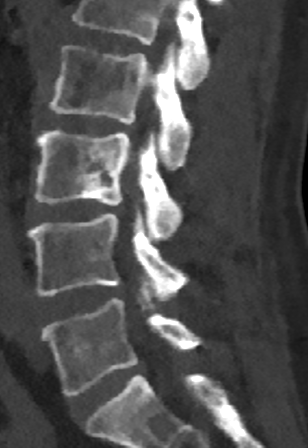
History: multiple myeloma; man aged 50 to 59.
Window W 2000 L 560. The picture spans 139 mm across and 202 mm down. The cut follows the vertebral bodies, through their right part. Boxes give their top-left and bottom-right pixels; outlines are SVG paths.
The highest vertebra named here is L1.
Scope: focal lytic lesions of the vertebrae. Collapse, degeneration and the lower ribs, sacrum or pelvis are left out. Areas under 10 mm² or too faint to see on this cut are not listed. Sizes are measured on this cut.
Sagittal CT reformat of the spine, 40 keV virtual monoenergetic image; low-dose, no contrast.
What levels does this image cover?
The image shows L1 to L5.
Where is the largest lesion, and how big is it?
28 by 17 mm focal osteolytic lesion, outline M86 62H95L96 72H104L106 74L122 72L124 78L121 86L115 84L112 86L86 87L89 95L87 100L78 106H72L68 100L75 92L76 86L73 84L81 76V66Z.
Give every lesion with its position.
28 by 17 mm focal osteolytic lesion, outline M86 62H95L96 72H104L106 74L122 72L124 78L121 86L115 84L112 86L86 87L89 95L87 100L78 106H72L68 100L75 92L76 86L73 84L81 76V66Z.
6 by 4 mm focal osteolytic lesion, at x1=101 y1=173 x2=111 y2=181.